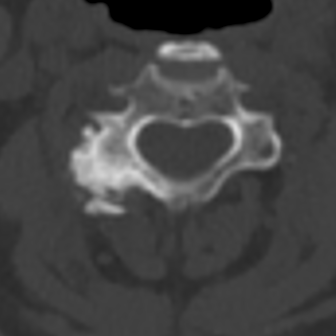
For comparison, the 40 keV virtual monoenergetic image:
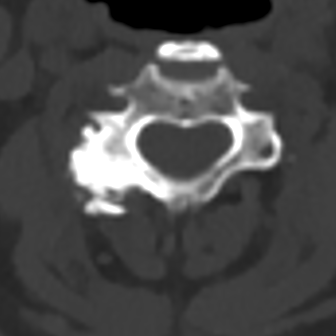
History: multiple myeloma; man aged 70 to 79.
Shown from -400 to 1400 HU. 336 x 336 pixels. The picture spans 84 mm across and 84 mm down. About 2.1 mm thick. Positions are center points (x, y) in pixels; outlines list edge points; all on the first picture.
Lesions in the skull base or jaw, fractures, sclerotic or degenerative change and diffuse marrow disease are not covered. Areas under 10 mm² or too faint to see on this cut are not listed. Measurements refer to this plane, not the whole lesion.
Top picture: spine CT, axial close-up, 80 keV virtual monoenergetic image; unenhanced low-dose dual-energy scan.
The slice lies in the cervical spine.
The slice cuts parts of C2 and C3.
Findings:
No focal lytic lesion is marked on this image.